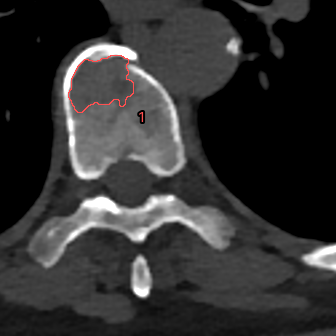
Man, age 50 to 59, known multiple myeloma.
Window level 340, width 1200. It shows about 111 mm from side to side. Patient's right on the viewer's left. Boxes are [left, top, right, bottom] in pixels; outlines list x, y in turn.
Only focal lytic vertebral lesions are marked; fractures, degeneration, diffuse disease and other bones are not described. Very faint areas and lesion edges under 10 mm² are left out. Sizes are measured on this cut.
Spine CT, axial close-up, virtual monoenergetic reconstruction at 40 keV; low-dose technique without contrast.
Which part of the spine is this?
Region: thoracic spine.
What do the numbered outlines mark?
1. 2.4 x 1.7 cm focal osteolytic lesion, outline [111, 56, 127, 60, 125, 79, 132, 83, 132, 92, 125, 97, 122, 105, 118, 98, 113, 98, 108, 103, 94, 101, 78, 111, 69, 96, 78, 67, 85, 60, 97, 62].